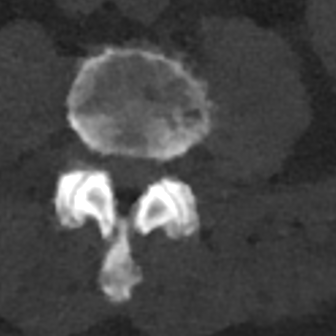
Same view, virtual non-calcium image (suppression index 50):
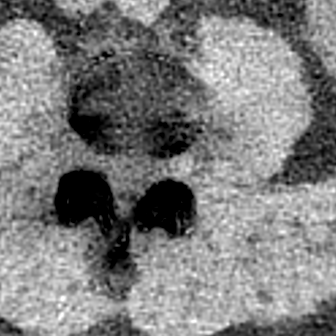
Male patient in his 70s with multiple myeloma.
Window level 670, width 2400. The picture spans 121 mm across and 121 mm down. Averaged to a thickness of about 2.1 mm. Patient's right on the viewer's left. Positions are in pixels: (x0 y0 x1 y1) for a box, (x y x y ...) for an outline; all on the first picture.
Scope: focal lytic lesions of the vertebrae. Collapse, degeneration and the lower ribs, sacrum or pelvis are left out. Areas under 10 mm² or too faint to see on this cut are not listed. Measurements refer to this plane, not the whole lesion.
First image: axial CT slice, enlarged on the vertebra, monoenergetic 40 keV image; non-contrast, dual-layer spectral CT.
The slice lies in the lumbar spine.
Vertebra: (61 49 209 300).
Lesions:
Focal osteolytic lesion, 6 by 4 mm, at (144 85 155 99). Focal osteolytic lesion, 7 by 3 mm, at (183 109 201 118).
Total: two focal osteolytic lesions.